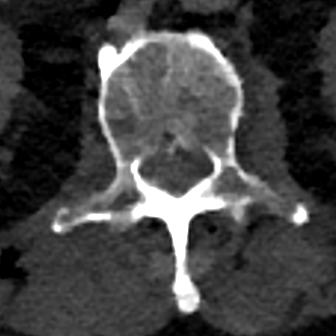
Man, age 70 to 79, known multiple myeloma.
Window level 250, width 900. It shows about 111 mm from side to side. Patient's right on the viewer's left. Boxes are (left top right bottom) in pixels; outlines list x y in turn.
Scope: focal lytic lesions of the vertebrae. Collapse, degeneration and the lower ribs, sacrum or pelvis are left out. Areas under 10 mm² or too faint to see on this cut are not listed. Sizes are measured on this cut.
Spine CT, axial close-up, 40 keV virtual monoenergetic image; low-dose technique without contrast.
Lumbar spine.
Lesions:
9 x 6 mm osteolytic lesion, at (108 114 133 136). Osteolytic lesion, 11 x 9 mm, at (196 114 225 145).
Total: two osteolytic lesions. The largest measures 11 x 9 mm.